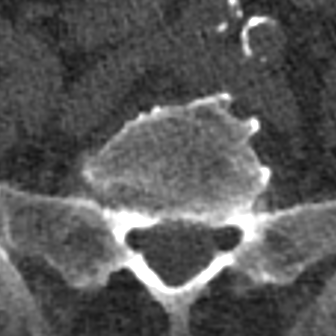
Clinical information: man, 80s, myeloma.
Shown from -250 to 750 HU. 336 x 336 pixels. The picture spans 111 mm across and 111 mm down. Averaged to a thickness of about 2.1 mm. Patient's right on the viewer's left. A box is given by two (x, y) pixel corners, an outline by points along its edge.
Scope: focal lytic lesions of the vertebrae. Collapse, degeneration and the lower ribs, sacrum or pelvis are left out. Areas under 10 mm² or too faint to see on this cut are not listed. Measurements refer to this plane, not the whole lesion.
Spine CT, axial close-up, conventional reconstruction; low-dose technique without contrast.
Region: lumbar spine.
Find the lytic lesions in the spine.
No lytic lesion was outlined on this cut.